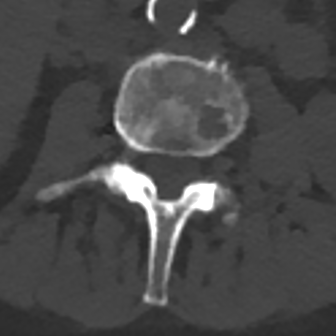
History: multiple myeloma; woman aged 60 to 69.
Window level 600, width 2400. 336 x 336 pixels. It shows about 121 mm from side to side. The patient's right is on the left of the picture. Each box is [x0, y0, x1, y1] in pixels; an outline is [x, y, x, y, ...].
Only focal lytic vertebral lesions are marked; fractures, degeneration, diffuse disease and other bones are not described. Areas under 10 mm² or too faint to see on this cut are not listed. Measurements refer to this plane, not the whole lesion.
Axial CT of the spine, zoomed in, monoenergetic 40 keV image; low-dose technique without contrast.
Lumbar spine.
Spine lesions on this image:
[{"label": "focal lytic lesion", "size": "13 mm", "location": "[197, 105, 226, 139]"}]